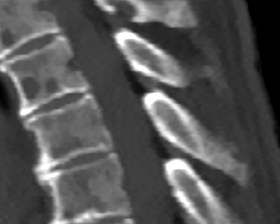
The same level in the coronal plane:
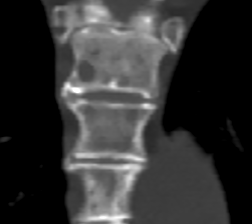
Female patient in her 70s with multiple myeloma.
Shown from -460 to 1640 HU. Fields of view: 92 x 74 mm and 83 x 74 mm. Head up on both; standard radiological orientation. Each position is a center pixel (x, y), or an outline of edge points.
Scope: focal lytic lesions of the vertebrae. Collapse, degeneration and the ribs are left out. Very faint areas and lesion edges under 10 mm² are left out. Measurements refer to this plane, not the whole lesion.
Two enlarged CT reformats of a vertebra, sagittal then coronal, 40 keV virtual monoenergetic image; low-dose technique without contrast.
The pictures show the thoracic spine.
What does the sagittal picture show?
5 x 4 mm lytic lesion, at center (7, 37). Lytic lesion, 8 x 6 mm, in 2 parts (size of the first), center (31, 88) and center (52, 85). Lytic lesion, 11 x 6 mm, at center (67, 147). Lytic lesion, 6 x 4 mm, at center (80, 182).
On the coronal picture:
7 x 5 mm lytic lesion, at center (87, 70). 13 x 5 mm lytic lesion, at center (112, 144).
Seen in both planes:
The lesion at center (67, 147) (sagittal) is the one at center (112, 144) (coronal): 9 mm front to back, 12 mm side to side, 7 mm tall.